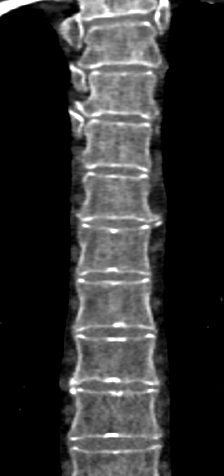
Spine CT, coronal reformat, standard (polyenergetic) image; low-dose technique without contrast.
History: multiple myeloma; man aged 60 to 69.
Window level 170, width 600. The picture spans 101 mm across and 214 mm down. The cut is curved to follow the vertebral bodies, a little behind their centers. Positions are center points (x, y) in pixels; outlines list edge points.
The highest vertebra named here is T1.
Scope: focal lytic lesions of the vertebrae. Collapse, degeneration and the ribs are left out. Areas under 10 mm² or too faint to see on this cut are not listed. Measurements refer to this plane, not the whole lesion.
The image shows T1 to T10.
Lesions:
6 by 4 mm lytic lesion, at center (91, 300). Lytic lesion, 6 by 3 mm, at center (86, 351). 8 by 5 mm lytic lesion, at center (87, 462).
In all, three lytic lesions on this image. Largest: 8 by 5 mm.